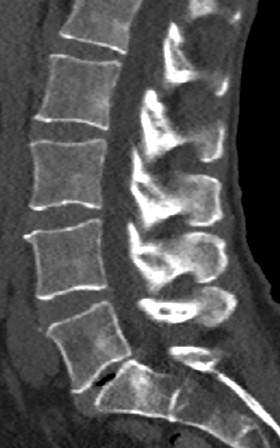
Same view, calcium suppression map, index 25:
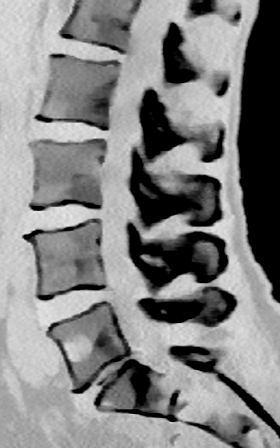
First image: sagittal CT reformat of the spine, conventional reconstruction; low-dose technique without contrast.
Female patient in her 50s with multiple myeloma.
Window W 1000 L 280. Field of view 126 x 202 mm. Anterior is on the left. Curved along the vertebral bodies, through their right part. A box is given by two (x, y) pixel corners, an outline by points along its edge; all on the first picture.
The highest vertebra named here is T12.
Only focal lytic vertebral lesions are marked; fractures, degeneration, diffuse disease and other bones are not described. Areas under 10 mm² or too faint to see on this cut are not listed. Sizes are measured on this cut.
Vertebrae in view: T12 to L5.
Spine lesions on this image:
| Finding | Size | Location |
|---|---|---|
| lytic lesion | 1.3 x 1.0 cm | (65, 334)-(91, 360) |